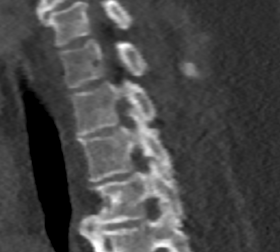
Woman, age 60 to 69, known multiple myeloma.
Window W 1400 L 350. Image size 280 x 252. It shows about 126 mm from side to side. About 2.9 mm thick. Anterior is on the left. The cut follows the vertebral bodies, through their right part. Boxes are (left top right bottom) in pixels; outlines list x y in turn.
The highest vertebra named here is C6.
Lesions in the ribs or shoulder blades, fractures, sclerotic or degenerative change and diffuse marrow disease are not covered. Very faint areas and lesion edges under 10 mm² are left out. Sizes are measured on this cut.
Sagittal reconstruction of a spine CT, conventional reconstruction; low-dose, no contrast.
Levels shown: C6 to T5.
Levels:
C6: (36 0 65 18); C7: (41 0 131 46); T1: (58 40 198 87); T2: (71 82 155 138); T3: (81 113 172 180); T4: (80 162 183 236); T5: (87 207 190 251)
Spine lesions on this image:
No lytic lesion was outlined on this cut.